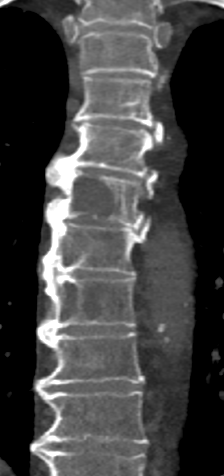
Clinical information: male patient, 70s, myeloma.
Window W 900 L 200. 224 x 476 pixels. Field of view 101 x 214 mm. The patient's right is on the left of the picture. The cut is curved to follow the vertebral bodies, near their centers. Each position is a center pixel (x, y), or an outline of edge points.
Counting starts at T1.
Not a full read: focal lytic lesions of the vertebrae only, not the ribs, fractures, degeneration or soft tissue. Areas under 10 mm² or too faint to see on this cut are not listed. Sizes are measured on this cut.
Spine CT, coronal reformat, virtual monoenergetic reconstruction at 80 keV; low-dose technique without contrast.
Levels shown: T1 to T10.
Spine lesions on this image:
6 x 3 mm focal lytic lesion, at center (126, 142). Focal lytic lesion, 24 x 19 mm, outline (82, 176) (96, 178) (113, 192) (112, 198) (120, 203) (117, 212) (106, 217) (93, 214) (90, 218) (79, 218) (88, 214) (87, 210) (73, 209) (73, 183) (76, 178). Focal lytic lesion, 16 x 6 mm, outline (65, 282) (73, 284) (77, 289) (74, 296) (74, 305) (70, 307) (70, 314) (67, 318) (62, 317) (63, 310) (68, 306) (67, 297) (65, 295). Focal lytic lesion, 14 x 8 mm, at center (91, 303). Focal lytic lesion, 12 x 9 mm, at center (125, 365). Focal lytic lesion, 5 x 3 mm, at center (66, 409). 6 x 3 mm focal lytic lesion, at center (92, 426). Partly visible focal lytic lesion, at center (127, 470).
Summary: eight focal lytic lesions.